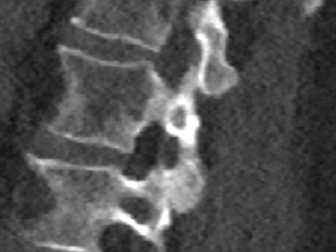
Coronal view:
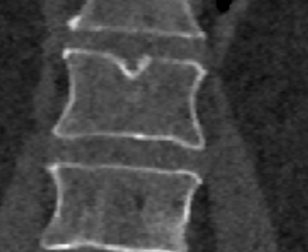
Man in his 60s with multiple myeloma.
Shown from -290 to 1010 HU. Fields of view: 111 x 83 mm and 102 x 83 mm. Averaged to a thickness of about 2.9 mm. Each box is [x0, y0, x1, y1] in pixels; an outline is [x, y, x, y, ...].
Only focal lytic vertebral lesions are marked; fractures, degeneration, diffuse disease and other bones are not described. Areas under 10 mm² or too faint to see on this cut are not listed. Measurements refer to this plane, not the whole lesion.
Two enlarged CT reformats of a vertebra, sagittal then coronal, conventional reconstruction; low-dose technique without contrast.
The pictures show the thoracic and lumbar spine.
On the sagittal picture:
Lytic lesion, 10 x 8 mm, outline [89, 105, 103, 105, 109, 111, 103, 117, 103, 128, 99, 131, 87, 132, 83, 127, 84, 120, 89, 118, 87, 110].
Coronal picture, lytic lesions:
Lytic lesion, 11 x 7 mm, outline [184, 106, 189, 112, 187, 121, 192, 134, 189, 139, 182, 134, 174, 133, 175, 122, 169, 121]. 6 x 4 mm lytic lesion, at [134, 194, 145, 210].
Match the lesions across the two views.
The lesion at [83, 105, 109, 132] (sagittal) is the one at [169, 106, 192, 139] (coronal): 9 mm front to back, 8 mm side to side, 11 mm tall.